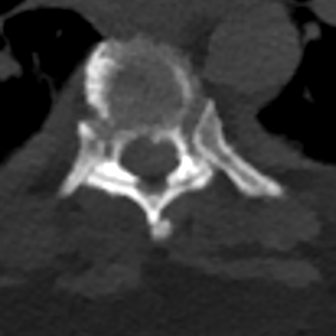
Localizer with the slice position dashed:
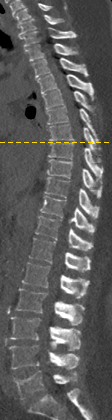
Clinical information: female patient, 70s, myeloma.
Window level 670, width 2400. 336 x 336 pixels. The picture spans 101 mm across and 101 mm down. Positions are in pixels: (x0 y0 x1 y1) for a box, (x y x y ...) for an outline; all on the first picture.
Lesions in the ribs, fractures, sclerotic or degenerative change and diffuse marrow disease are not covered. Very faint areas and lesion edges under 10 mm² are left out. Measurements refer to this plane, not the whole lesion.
First image: axial CT slice, enlarged on the vertebra, virtual monoenergetic reconstruction at 40 keV; low-dose technique without contrast.
The slice cuts parts of T6 and T7.
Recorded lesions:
No focal lytic lesion is marked on this image.